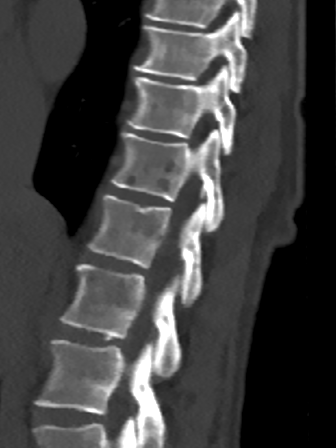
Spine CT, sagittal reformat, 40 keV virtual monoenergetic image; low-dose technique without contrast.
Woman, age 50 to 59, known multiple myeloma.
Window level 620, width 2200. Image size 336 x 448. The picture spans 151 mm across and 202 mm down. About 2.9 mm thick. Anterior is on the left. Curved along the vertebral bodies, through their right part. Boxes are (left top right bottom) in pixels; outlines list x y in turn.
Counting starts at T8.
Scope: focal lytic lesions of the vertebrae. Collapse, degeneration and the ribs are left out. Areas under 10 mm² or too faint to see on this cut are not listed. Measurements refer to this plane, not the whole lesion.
Levels shown: T8 to L3.
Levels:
T8: (147 0 256 36)
T9: (135 12 245 91)
T10: (128 68 235 153)
T11: (112 130 221 231)
T12: (88 195 204 305)
L1: (62 264 180 376)
L2: (36 340 165 447)
L3: (34 419 137 447)
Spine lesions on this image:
[{"label": "lytic lesion", "size": "4 mm", "location": "(127 176 135 184)"},
{"label": "lytic lesion", "size": "5 mm", "location": "(144 161 152 171)"},
{"label": "lytic lesion", "size": "6 mm", "location": "(157 179 167 191)"},
{"label": "lytic lesion", "size": "5 mm", "location": "(164 162 174 171)"}]